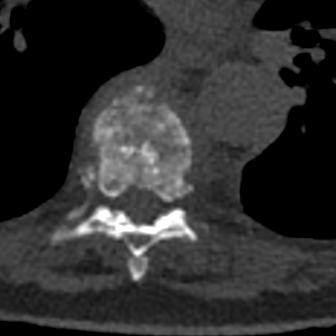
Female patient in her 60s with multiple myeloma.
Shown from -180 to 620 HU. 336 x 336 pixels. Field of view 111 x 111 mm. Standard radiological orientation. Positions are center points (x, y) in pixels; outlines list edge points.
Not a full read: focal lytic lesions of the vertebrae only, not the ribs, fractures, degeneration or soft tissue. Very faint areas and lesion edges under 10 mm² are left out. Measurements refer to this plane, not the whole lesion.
Axial CT slice, enlarged on the vertebra, virtual monoenergetic reconstruction at 80 keV; non-contrast, dual-layer spectral CT.
The slice lies in the thoracic spine.
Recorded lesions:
Focal osteolytic lesion, 0.5 x 0.3 cm, at center (111, 184).